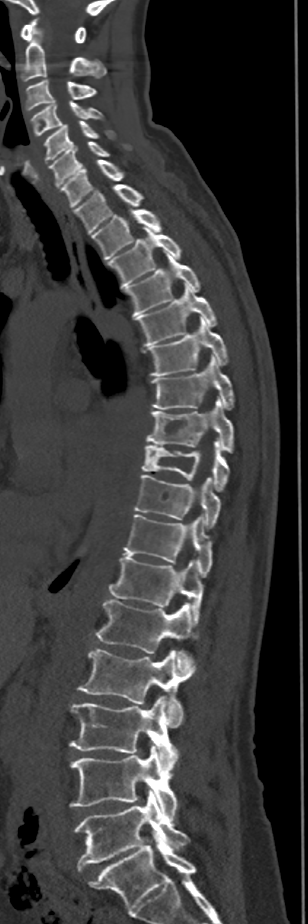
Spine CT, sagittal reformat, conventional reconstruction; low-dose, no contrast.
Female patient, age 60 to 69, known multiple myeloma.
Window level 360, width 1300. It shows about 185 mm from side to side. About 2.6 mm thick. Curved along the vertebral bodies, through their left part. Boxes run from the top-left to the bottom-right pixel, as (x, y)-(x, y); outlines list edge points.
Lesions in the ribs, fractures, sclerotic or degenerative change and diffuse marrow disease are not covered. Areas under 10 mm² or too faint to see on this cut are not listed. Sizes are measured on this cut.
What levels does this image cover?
Levels shown: C1 to L5.
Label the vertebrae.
C1: (21, 22)-(85, 42); C2: (21, 30)-(105, 80); C3: (24, 79)-(96, 110); C4: (32, 101)-(103, 135); C5: (45, 120)-(115, 159); C6: (49, 141)-(108, 186); C7: (61, 160)-(123, 206); T1: (74, 184)-(141, 232); T2: (92, 209)-(160, 259); T3: (108, 228)-(181, 285); T4: (124, 254)-(200, 315); T5: (136, 284)-(216, 344); T6: (147, 318)-(227, 376); T7: (153, 357)-(234, 409); T8: (147, 399)-(233, 451); T9: (142, 440)-(229, 490); T10: (135, 476)-(220, 527); T11: (124, 514)-(211, 576); T12: (109, 556)-(203, 623); L1: (96, 600)-(198, 672); L2: (79, 650)-(194, 727); L3: (70, 696)-(176, 773); L4: (70, 745)-(176, 821); L5: (75, 791)-(188, 870)
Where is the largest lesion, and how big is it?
Osteolytic lesion, 21 by 9 mm, at (158, 457)-(192, 472); attenuation near 30 HU.
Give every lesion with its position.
- Osteolytic lesion, 6 by 4 mm, at (39, 119)-(45, 128).
- Osteolytic lesion, 14 by 9 mm, at (164, 419)-(184, 434); attenuation near 40 HU.
- Osteolytic lesion, 21 by 9 mm, at (158, 457)-(192, 472); attenuation near 30 HU.
- Osteolytic lesion, 6 by 4 mm, at (161, 492)-(168, 500).
- Osteolytic lesion, 9 by 5 mm, at (79, 708)-(89, 721).